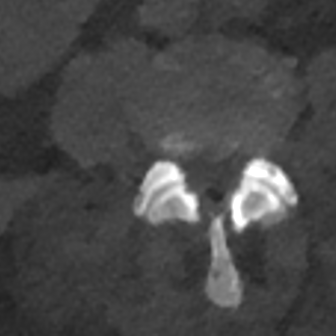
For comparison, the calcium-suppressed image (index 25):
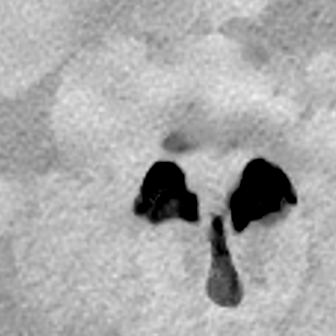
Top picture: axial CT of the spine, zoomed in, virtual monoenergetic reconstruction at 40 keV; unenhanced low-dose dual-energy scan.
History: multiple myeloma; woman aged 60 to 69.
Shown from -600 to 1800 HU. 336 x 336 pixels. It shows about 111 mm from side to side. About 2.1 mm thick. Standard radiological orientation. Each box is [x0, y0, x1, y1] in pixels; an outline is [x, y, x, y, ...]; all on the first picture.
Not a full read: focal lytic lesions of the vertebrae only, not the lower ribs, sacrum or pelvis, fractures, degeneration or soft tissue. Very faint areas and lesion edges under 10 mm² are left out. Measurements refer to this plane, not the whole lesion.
Region: lumbar spine.
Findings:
No lytic lesion was outlined on this cut.